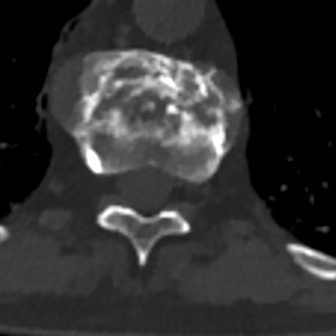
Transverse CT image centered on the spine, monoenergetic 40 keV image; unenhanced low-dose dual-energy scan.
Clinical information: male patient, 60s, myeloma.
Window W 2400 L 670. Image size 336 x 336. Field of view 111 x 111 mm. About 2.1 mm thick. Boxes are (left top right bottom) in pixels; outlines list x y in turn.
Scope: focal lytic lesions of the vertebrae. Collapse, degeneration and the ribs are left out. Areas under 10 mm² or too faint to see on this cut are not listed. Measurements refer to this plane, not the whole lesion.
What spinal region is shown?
The slice lies in the thoracic spine.
The vertebra's cross-section is at (71 55 236 264).
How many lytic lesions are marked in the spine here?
One focal lytic lesion.
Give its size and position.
- 8 mm focal lytic lesion, at (95 132 109 156).